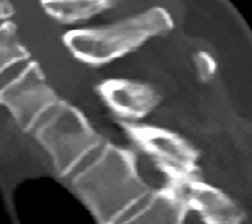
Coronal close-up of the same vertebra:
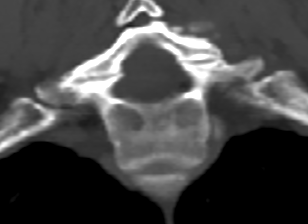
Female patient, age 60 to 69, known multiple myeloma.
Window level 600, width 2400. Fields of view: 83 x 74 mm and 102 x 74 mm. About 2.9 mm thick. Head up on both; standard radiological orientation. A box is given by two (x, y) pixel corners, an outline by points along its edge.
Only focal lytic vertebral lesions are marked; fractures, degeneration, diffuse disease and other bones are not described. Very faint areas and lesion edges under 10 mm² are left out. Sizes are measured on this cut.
Sagittal and coronal CT close-ups of one vertebra, virtual monoenergetic reconstruction at 40 keV; unenhanced low-dose dual-energy scan.
Region: cervical and thoracic spine.
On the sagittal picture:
Osteolytic lesion, 6 x 3 mm, at (22, 112)-(32, 126).
Osteolytic lesion, 8 x 6 mm, at (57, 114)-(80, 133).
Osteolytic lesion, 6 x 3 mm, at (84, 182)-(98, 194).
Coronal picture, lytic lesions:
Osteolytic lesion, 8 x 5 mm, at (120, 110)-(143, 130).
Osteolytic lesion, 8 x 5 mm, at (176, 107)-(198, 124).
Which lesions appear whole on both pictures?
Sagittal (57, 114)-(80, 133) matches coronal (120, 110)-(143, 130).